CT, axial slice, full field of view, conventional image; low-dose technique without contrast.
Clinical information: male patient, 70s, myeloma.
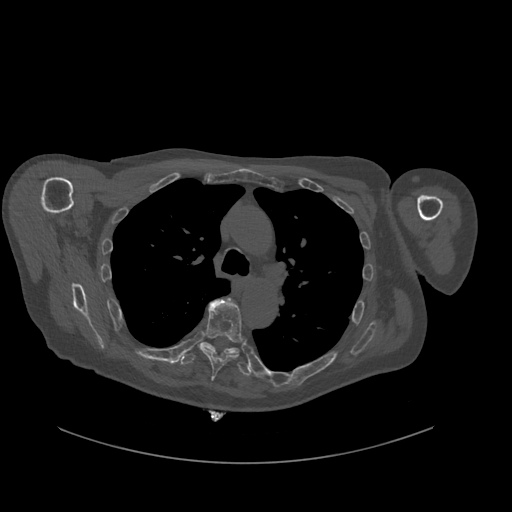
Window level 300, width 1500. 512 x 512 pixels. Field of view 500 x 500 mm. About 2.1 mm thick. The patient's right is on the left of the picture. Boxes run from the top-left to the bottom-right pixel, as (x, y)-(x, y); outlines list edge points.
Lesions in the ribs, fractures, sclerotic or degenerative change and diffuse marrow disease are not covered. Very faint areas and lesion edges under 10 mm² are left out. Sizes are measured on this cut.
The slice lies in the thoracic spine.
Levels in the slice: T6 and T7.
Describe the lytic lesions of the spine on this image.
- 21 x 15 mm lytic lesion, in 2 parts (size of the first), (210, 314)-(230, 330) and (237, 327)-(238, 333).